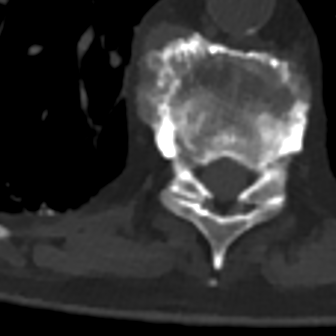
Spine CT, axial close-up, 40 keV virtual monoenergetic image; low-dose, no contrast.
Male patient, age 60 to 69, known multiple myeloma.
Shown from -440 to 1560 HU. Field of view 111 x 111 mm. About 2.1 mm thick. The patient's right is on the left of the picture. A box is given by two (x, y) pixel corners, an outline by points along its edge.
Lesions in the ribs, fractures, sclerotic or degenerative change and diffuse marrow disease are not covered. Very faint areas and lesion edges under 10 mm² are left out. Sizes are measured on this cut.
Region: thoracic spine.
The slice cuts parts of T10 and T11.
T11 lies at (146, 35)-(308, 206).
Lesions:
38 x 15 mm focal osteolytic lesion, outline (223, 58) (231, 65) (232, 85) (240, 81) (241, 70) (247, 80) (253, 74) (259, 74) (274, 88) (284, 87) (295, 98) (292, 105) (280, 117) (274, 117) (270, 110) (271, 103) (262, 104) (259, 111) (251, 111) (248, 103) (235, 105) (227, 102) (203, 85) (182, 92) (181, 79) (193, 80) (193, 67) (197, 62) (207, 68) (215, 63) (220, 71).
In all, one focal osteolytic lesion on this image.